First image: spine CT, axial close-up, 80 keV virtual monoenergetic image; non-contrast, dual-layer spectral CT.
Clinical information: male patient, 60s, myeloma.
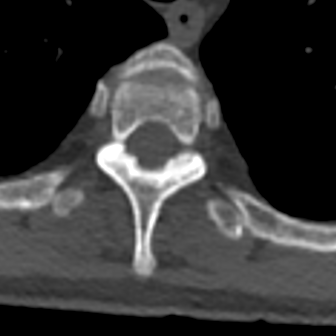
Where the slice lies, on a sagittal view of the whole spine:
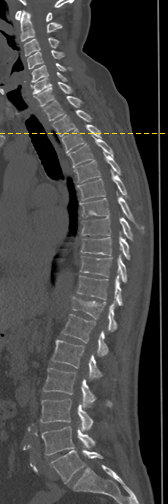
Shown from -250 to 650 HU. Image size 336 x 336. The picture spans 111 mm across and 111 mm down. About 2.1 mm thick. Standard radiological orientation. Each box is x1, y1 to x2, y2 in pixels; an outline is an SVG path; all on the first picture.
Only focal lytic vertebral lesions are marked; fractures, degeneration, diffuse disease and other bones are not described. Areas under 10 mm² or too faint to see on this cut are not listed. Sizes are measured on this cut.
Levels in the slice: T2, T3 and T4.
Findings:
No lytic lesion is recorded on this cut.